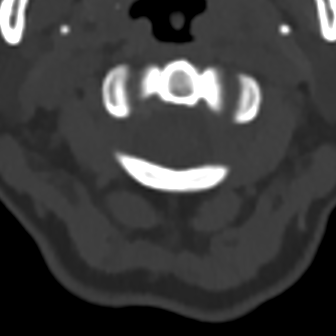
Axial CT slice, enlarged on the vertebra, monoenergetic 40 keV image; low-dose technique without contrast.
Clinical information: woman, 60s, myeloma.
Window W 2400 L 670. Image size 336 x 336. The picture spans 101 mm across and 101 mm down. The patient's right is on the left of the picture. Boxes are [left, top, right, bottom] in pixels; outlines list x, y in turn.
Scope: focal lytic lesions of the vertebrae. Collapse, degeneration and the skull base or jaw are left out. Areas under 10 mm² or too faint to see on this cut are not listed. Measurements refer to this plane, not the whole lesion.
Levels in the slice: C1 and C2.
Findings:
No lytic lesion is recorded on this cut.